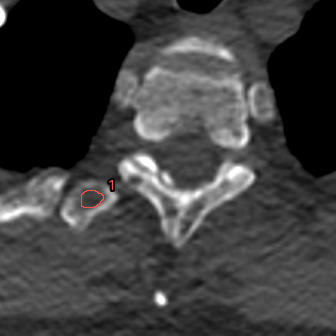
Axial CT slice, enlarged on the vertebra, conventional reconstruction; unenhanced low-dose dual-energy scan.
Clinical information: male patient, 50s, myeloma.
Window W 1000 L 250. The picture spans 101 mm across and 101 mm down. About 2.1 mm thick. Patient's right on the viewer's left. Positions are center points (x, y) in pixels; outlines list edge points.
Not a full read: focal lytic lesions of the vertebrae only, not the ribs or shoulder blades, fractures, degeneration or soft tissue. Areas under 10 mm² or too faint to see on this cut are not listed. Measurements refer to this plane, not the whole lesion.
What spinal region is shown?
Region: thoracic spine.
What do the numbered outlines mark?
1. Focal lytic lesion, 7 x 5 mm, at center (92, 198).